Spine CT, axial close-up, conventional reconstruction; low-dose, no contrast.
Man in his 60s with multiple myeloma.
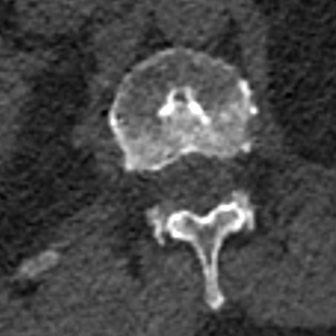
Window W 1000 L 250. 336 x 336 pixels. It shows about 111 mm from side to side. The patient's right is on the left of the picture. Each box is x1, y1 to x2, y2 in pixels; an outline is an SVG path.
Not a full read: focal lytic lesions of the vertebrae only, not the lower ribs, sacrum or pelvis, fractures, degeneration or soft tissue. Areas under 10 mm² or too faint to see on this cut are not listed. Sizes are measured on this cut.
Thoracic and lumbar spine.
The vertebra's cross-section is at x1=108 y1=48 x2=255 y2=239.
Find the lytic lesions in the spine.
No lytic lesion was outlined on this cut.